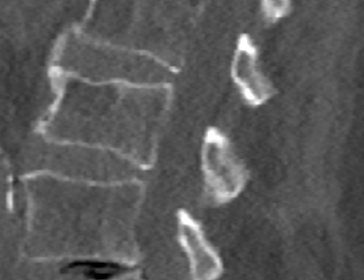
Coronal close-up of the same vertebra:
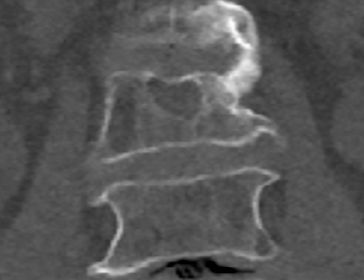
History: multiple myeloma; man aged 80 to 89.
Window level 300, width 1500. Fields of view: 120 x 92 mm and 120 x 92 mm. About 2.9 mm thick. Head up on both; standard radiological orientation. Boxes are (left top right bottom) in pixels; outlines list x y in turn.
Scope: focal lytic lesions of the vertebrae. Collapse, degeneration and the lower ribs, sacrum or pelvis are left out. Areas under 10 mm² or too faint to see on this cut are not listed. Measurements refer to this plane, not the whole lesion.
Two enlarged CT reformats of a vertebra, sagittal then coronal, conventional image; low-dose technique without contrast.
The pictures show the lumbar spine.
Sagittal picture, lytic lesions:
[{"label": "osteolytic lesion", "size": "partly visible", "location": "(87 0 133 36)"},
{"label": "osteolytic lesion", "size": "1.8 x 1.1 cm", "location": "(63 81 115 114)"}]
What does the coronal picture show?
[{"label": "osteolytic lesion", "size": "0.6 x 0.2 cm", "location": "(150 22 167 31)"},
{"label": "osteolytic lesion", "size": "2.2 x 0.9 cm", "location": "(108 87 135 152)"},
{"label": "osteolytic lesion", "size": "1.9 x 1.2 cm", "location": "(147 78 199 118)"},
{"label": "osteolytic lesion", "size": "1.4 x 0.7 cm", "location": "(226 188 249 230)"},
{"label": "osteolytic lesion", "size": "0.6 x 0.5 cm", "location": "(256 235 270 253)"}]
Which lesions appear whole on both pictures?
The lesion at (63 81 115 114) (sagittal) is the one at (147 78 199 118) (coronal): 17 mm front to back, 17 mm side to side, 13 mm tall.